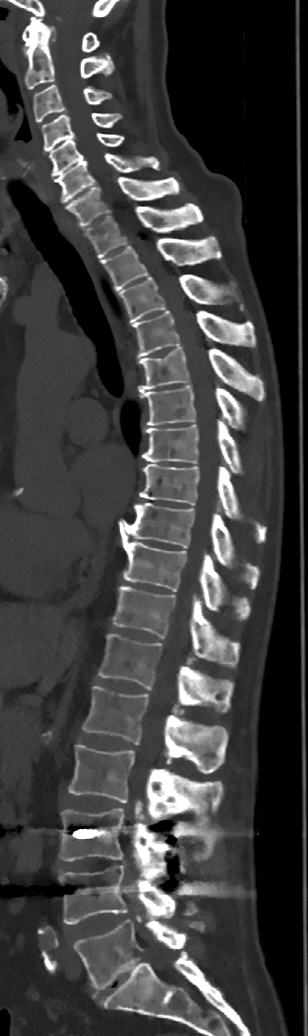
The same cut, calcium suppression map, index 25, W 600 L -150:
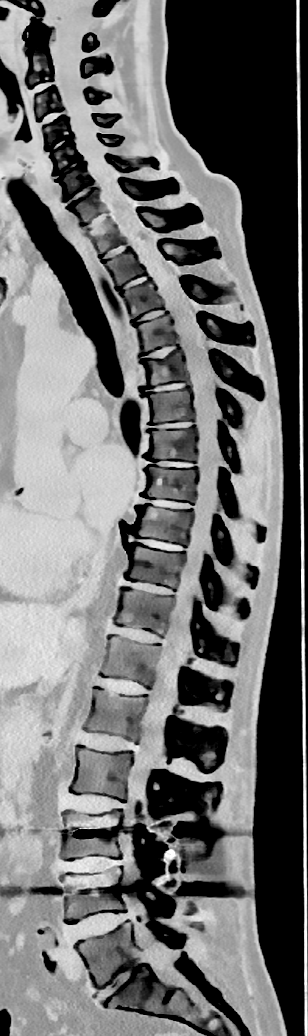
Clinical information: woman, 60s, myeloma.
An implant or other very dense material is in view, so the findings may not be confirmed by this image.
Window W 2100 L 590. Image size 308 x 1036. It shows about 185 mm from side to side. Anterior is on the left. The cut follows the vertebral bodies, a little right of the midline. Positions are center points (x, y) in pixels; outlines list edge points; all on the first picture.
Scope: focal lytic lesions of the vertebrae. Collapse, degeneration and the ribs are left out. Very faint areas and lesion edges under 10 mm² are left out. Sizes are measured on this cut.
Top picture: sagittal CT reformat of the spine, monoenergetic 40 keV image; non-contrast, dual-layer spectral CT.
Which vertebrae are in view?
Levels shown: C1 to L5.
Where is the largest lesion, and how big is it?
0.9 x 0.4 cm focal lytic lesion, at center (37, 63).
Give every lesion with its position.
- 0.9 x 0.4 cm focal lytic lesion, at center (37, 63).
- 0.4 x 0.3 cm focal lytic lesion, at center (133, 309).
- 0.4 x 0.3 cm focal lytic lesion, at center (164, 371).
- 0.6 x 0.5 cm focal lytic lesion, at center (179, 412).
- 0.6 x 0.2 cm focal lytic lesion, at center (159, 480).
- 0.6 x 0.3 cm focal lytic lesion, at center (153, 515).